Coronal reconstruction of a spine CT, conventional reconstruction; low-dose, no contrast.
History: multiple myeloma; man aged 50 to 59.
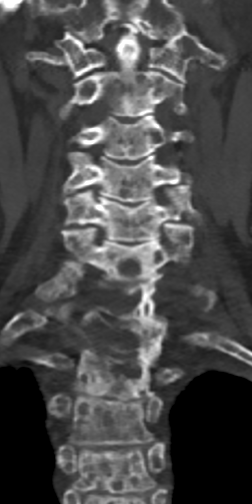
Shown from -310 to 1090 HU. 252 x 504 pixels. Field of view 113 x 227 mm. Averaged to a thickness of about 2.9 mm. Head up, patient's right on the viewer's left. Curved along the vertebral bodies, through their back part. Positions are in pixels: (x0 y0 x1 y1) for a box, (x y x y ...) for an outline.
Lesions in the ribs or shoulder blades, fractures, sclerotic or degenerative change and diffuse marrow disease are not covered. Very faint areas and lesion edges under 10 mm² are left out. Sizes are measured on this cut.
Vertebrae in view: C1 to T5.
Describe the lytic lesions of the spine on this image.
0.6 x 0.5 cm lytic lesion, at (81 85 93 95). Lytic lesion, 0.8 x 0.5 cm, at (147 128 161 142). Lytic lesion, 0.5 x 0.4 cm, at (120 188 129 196). 1.9 x 1.5 cm lytic lesion, in 4 parts (size of the first), (64 305 102 341), (109 287 139 316), (111 352 141 377) and (120 261 139 274). 0.6 x 0.3 cm lytic lesion, at (79 404 86 414). 1.1 x 0.6 cm lytic lesion, at (94 406 112 425). 0.7 x 0.4 cm lytic lesion, at (133 425 143 438). 0.5 x 0.3 cm lytic lesion, at (85 474 93 483). 0.6 x 0.3 cm lytic lesion, in 2 parts (size of the first), (121 461 128 473) and (113 481 121 489).
Summary: nine lytic lesions. Largest: 1.9 x 1.5 cm.